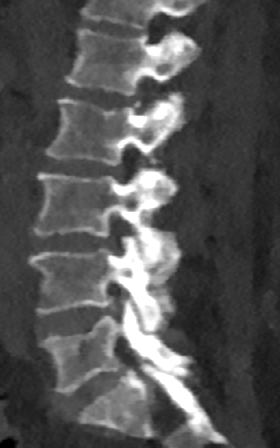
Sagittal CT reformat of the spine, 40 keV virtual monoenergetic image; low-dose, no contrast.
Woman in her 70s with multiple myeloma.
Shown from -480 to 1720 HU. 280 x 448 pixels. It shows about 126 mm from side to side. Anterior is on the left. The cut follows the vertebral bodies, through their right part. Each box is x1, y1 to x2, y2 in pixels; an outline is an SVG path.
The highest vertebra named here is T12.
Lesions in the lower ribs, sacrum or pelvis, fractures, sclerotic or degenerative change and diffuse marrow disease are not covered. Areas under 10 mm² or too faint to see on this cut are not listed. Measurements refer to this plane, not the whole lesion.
Vertebrae in view: T12 to L5.
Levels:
T12: x1=82 y1=0 x2=204 y2=28
L1: x1=65 y1=30 x2=198 y2=93
L2: x1=47 y1=97 x2=179 y2=164
L3: x1=34 y1=170 x2=178 y2=263
L4: x1=30 y1=237 x2=176 y2=331
L5: x1=41 y1=301 x2=189 y2=391
Spine lesions on this image:
14 by 11 mm osteolytic lesion, outline M101 184H106L109 187L107 193H115L114 197L117 199L114 202H109L102 211L97 208L88 207L101 200V197L93 192V187Z. Osteolytic lesion, 10 by 6 mm, at x1=77 y1=340 x2=91 y2=362.
In all, two osteolytic lesions on this image. The largest measures 14 by 11 mm.